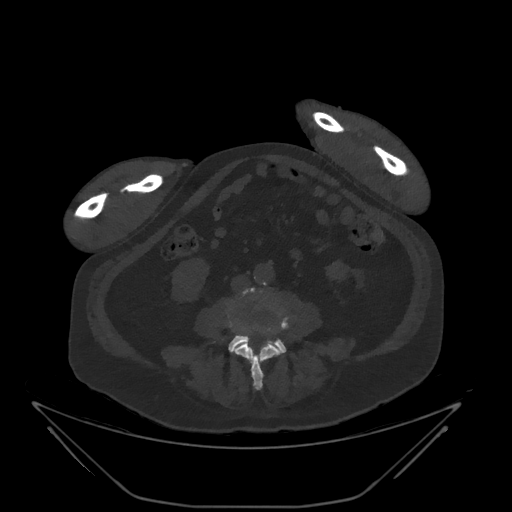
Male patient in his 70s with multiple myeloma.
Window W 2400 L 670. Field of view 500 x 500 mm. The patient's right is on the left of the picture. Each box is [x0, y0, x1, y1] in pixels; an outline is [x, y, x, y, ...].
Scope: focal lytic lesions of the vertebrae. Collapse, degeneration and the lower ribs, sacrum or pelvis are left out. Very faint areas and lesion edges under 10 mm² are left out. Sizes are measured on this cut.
CT, axial slice, full field of view, monoenergetic 40 keV image; low-dose technique without contrast.
Lumbar spine.
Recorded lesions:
No lytic lesion is recorded on this cut.